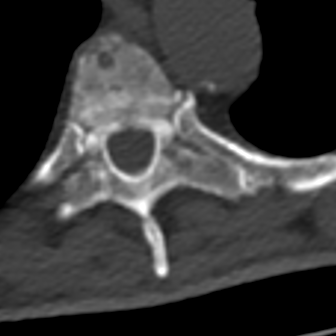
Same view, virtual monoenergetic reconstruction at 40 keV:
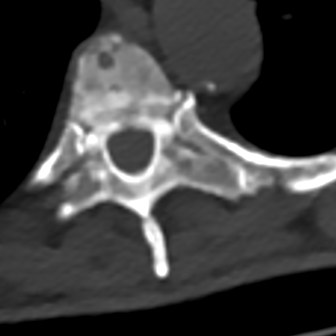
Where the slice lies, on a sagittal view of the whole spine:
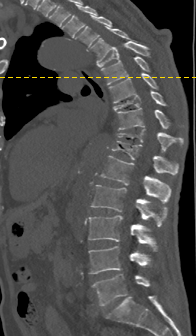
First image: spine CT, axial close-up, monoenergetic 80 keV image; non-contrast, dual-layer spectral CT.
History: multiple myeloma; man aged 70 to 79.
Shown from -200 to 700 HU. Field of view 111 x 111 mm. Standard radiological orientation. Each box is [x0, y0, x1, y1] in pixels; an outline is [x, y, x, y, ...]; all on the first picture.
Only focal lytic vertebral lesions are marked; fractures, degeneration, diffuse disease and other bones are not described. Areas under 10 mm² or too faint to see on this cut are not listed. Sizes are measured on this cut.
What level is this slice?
The slice cuts parts of T7 and T8.
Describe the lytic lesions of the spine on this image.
- 7 mm osteolytic lesion, at [98, 52, 114, 69].